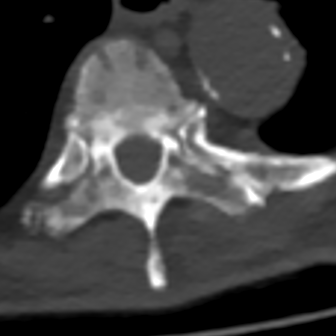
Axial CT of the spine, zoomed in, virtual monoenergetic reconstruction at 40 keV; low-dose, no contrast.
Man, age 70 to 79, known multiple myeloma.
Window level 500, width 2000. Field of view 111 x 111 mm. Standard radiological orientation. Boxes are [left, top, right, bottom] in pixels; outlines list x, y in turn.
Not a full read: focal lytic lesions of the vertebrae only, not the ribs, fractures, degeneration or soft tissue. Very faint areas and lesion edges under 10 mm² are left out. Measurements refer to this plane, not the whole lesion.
Region: thoracic spine.
Spine lesions on this image:
| Label | Size on this cut | Position |
|---|---|---|
| focal osteolytic lesion | 7 by 4 mm | [97, 50, 111, 69] |
| focal osteolytic lesion | 4 by 3 mm | [136, 55, 146, 66] |